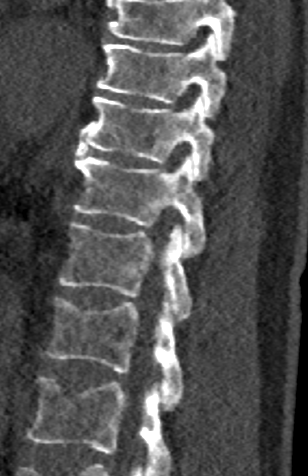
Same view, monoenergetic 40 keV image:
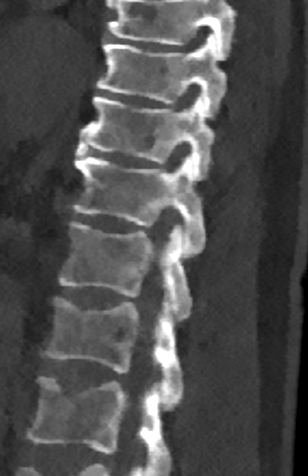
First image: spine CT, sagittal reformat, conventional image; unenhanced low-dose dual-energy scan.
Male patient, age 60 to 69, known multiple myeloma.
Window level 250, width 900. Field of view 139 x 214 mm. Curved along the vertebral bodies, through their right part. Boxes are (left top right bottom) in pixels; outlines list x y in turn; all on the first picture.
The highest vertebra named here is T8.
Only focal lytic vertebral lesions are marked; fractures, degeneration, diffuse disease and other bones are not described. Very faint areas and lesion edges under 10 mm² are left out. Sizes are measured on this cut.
Vertebrae in view: T8 to L3.
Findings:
14 by 10 mm lytic lesion, at (129 2 157 25). Lytic lesion, 22 by 11 mm, outline (119 109 130 109 132 113 145 113 144 122 140 124 143 127 153 128 152 135 154 140 149 148 141 146 145 145 143 141 147 135 143 133 132 134 126 127 130 118 129 114 126 112 119 112). 6 by 4 mm lytic lesion, at (114 327 124 340).
Summary: three lytic lesions. Largest: 22 by 11 mm.